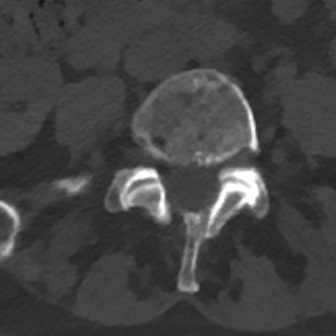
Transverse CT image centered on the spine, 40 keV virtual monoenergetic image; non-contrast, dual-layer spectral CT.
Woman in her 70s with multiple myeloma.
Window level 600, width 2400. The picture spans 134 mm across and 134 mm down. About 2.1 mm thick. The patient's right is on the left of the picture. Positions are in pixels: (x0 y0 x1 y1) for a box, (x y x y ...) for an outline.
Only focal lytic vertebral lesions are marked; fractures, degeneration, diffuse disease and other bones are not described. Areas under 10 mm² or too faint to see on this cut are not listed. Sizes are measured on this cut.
Region: lumbar spine.
Vertebra: (132 71 256 290).
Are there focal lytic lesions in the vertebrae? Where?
Focal osteolytic lesion, 7 mm, at (152 137 165 149).
In all, one focal osteolytic lesion on this image.